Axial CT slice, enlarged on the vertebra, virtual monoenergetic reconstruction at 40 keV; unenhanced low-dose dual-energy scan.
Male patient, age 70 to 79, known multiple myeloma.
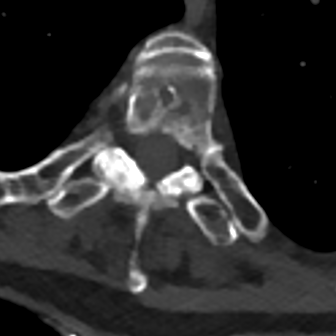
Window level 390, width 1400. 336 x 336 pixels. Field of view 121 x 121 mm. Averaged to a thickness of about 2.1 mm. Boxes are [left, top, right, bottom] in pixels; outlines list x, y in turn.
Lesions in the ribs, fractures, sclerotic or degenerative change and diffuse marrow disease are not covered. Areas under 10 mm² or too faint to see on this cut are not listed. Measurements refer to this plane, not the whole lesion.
The slice lies in the thoracic spine.
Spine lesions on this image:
8 x 6 mm focal osteolytic lesion, in 2 parts (size of the first), [185, 77, 205, 92] and [160, 88, 172, 103].
6 x 4 mm focal osteolytic lesion, at [175, 102, 189, 114].